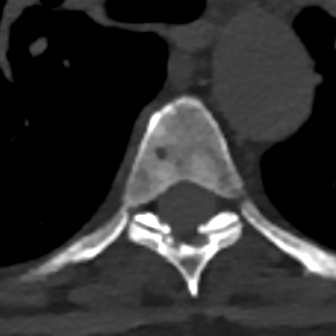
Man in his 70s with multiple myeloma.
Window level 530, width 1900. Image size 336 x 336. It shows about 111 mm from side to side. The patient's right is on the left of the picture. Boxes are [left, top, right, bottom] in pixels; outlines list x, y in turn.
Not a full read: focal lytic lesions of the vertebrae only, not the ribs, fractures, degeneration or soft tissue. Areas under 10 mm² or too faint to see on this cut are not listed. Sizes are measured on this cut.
Spine CT, axial close-up, virtual monoenergetic reconstruction at 40 keV; unenhanced low-dose dual-energy scan.
The slice lies in the thoracic spine.
Levels in the slice: T5 and T6.
T5 lies at [126, 97, 241, 294].
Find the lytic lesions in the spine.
- 4 mm lytic lesion, at [156, 147, 167, 158].